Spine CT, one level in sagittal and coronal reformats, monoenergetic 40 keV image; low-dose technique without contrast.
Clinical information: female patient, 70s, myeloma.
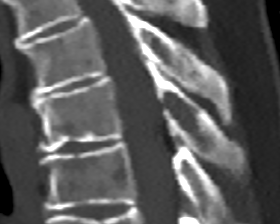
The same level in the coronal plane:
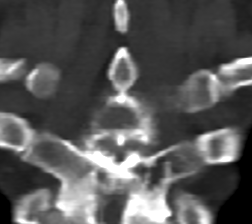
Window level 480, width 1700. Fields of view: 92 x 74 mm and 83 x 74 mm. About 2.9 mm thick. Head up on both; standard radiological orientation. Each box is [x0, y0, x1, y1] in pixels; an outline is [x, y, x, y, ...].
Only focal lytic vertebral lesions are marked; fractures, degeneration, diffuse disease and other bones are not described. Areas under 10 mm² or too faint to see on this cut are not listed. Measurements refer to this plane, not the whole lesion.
Region: thoracic spine.
The pictures are centered on T5. Neighbors in view: T3, T4, T6 and T7.
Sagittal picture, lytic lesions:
- 6 x 4 mm focal lytic lesion, at [63, 123, 77, 135].
- 17 x 7 mm focal lytic lesion, outline [167, 92, 175, 95, 193, 109, 191, 113, 198, 127, 197, 131, 185, 130, 181, 126, 181, 121, 173, 117, 163, 102, 163, 95].
- 5 x 4 mm focal lytic lesion, at [111, 166, 124, 179].
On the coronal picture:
12 x 8 mm focal lytic lesion, at [99, 105, 135, 128].
10 x 7 mm focal lytic lesion, at [141, 157, 167, 183].
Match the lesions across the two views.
Sagittal [163, 92, 198, 131] matches coronal [99, 105, 135, 128]; AP 12 mm, transverse 12 mm, craniocaudal 13 mm.